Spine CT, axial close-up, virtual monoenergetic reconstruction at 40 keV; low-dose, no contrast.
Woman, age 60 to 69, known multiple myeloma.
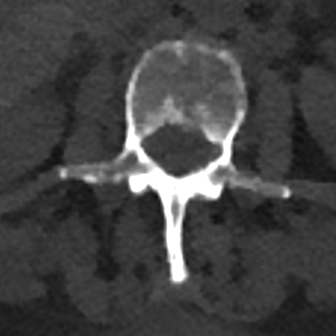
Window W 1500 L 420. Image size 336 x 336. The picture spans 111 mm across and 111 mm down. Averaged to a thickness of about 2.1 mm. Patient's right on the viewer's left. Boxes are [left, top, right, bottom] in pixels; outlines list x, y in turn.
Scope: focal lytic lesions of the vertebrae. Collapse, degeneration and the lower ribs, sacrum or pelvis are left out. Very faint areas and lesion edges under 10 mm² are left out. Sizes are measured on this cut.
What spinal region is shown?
The slice lies in the lumbar spine.
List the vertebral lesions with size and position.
Focal osteolytic lesion, 8 by 7 mm, at [180, 60, 201, 81].
Focal osteolytic lesion, 8 by 6 mm, at [212, 60, 231, 81].